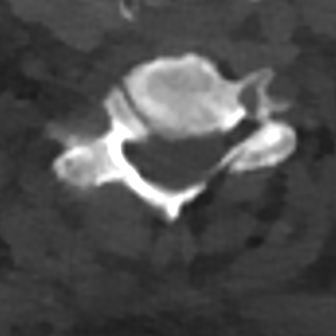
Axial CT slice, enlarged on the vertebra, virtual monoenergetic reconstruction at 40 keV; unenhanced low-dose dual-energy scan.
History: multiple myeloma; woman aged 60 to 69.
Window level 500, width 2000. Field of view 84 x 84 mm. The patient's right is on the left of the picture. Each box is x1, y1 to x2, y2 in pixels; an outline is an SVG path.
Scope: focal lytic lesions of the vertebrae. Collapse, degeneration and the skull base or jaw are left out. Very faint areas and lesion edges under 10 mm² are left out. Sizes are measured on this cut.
Region: cervical spine.
Recorded lesions:
No focal lytic lesion is marked on this image.